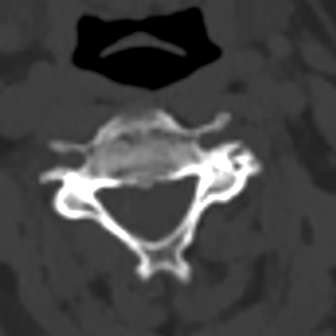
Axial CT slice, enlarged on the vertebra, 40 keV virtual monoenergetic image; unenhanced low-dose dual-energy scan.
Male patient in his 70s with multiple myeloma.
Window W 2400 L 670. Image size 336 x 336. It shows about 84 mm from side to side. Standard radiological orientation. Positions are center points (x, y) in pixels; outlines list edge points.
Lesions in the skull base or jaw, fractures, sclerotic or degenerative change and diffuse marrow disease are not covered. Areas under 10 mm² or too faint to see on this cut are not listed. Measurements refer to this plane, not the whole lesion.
Region: cervical spine.
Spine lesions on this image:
No focal lytic lesion is marked on this image.